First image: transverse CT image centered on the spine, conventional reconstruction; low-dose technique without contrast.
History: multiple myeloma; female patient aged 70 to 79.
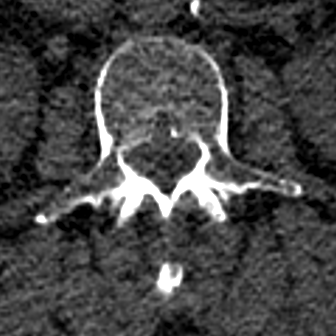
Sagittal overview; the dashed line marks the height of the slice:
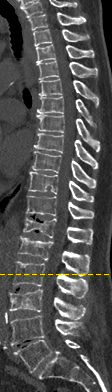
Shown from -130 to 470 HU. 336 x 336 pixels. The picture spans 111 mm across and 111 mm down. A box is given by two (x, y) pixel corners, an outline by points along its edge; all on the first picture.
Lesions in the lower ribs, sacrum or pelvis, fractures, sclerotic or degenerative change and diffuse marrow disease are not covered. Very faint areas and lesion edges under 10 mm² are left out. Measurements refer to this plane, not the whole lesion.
Levels in the slice: L1 and L2.
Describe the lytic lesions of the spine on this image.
10 by 5 mm lytic lesion, at (154, 112)-(170, 141).
Summary: one lytic lesion.